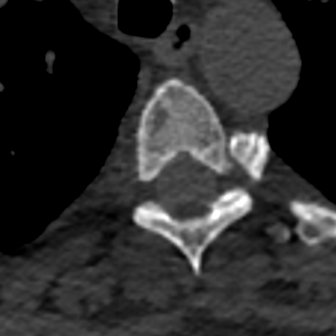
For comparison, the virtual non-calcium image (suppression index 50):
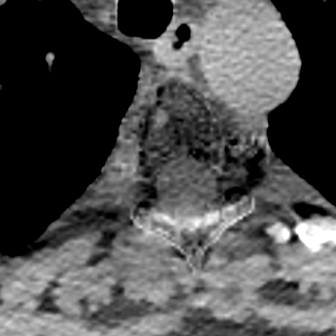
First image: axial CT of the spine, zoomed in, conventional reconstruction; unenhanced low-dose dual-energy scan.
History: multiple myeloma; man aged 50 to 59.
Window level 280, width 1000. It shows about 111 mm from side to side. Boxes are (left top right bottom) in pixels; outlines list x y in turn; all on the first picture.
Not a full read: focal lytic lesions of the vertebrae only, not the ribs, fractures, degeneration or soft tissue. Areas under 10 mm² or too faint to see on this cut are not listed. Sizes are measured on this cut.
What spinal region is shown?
The slice lies in the thoracic spine.
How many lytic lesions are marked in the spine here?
One osteolytic lesion.
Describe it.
Osteolytic lesion, 8 x 4 mm, at (154 110 168 131).